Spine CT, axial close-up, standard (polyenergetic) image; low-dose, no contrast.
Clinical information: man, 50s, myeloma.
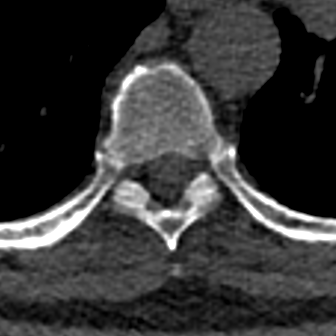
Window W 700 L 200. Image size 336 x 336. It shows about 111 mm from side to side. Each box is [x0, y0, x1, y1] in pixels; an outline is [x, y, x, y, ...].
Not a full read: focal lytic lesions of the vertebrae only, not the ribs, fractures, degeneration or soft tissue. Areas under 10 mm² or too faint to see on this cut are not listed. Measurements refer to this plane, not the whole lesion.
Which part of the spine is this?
The slice lies in the thoracic spine.
Levels in the slice: T6 and T7.
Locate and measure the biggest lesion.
No lytic lesion was outlined on this cut.